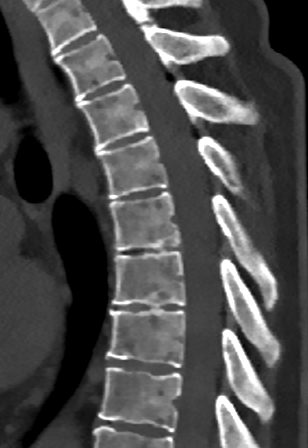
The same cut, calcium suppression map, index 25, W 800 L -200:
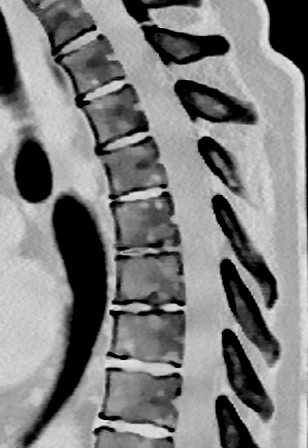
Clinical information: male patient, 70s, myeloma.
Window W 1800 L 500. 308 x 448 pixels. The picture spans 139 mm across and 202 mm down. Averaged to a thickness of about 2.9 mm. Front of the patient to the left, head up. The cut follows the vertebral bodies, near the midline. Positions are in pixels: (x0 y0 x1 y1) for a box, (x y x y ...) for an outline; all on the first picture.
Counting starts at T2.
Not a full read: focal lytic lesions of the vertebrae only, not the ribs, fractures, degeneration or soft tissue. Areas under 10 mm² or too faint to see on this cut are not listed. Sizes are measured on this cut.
Top picture: sagittal reconstruction of a spine CT, monoenergetic 40 keV image; low-dose technique without contrast.
The image shows T2 to T10.
Spine lesions on this image:
Focal lytic lesion, 0.5 x 0.3 cm, at (160 292 169 298).
Summary: one focal lytic lesion.